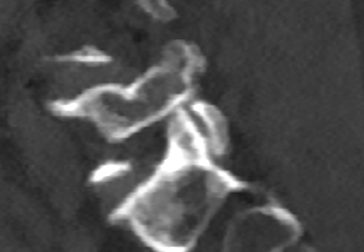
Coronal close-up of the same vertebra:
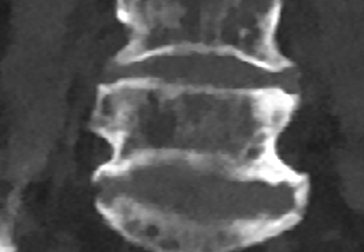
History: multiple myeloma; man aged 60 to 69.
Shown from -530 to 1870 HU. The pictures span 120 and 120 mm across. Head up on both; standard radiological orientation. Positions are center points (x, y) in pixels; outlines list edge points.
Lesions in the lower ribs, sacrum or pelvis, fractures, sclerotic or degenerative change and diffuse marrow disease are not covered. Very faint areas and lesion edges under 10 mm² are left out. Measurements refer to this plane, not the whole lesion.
Spine CT, one level in sagittal and coronal reformats, virtual monoenergetic reconstruction at 40 keV; non-contrast, dual-layer spectral CT.
Lumbar spine.
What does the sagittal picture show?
Focal lytic lesion, 10 mm, at center (115, 104).
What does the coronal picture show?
- Focal lytic lesion, partly visible, seen as 3 separate areas, center (245, 26), center (191, 20) and center (157, 35).
- Focal lytic lesion, 6 mm, at center (106, 104).
- Focal lytic lesion, 19 mm, seen as 2 separate areas, of which the first was measured, center (159, 120) and center (195, 108).
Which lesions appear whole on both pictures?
The lesion at center (115, 104) (sagittal) is the one at center (106, 104) (coronal): 9 mm front to back, 2 mm side to side, 7 mm tall.